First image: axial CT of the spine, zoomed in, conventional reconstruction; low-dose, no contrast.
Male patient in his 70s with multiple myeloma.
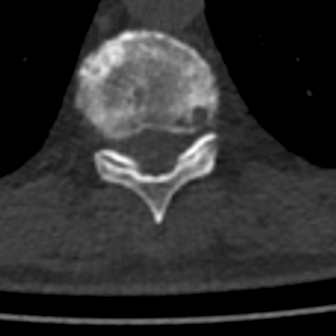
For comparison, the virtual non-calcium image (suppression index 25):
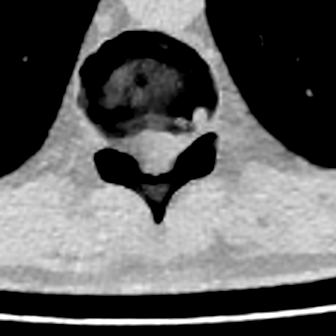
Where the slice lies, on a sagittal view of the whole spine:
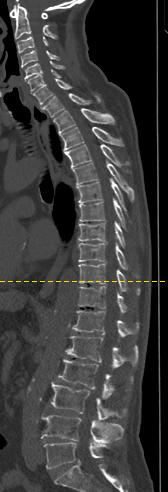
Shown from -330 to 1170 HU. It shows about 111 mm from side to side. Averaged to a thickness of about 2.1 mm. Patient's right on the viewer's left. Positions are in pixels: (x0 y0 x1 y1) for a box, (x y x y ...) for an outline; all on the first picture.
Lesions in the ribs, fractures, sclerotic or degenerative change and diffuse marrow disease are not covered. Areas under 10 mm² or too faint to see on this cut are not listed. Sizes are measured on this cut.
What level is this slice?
Levels in the slice: T10 and T11.
T10 lies at (77 32 218 222).
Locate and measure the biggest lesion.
- 6 x 5 mm osteolytic lesion, at (192 108 206 127).